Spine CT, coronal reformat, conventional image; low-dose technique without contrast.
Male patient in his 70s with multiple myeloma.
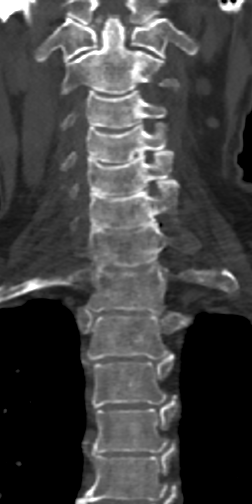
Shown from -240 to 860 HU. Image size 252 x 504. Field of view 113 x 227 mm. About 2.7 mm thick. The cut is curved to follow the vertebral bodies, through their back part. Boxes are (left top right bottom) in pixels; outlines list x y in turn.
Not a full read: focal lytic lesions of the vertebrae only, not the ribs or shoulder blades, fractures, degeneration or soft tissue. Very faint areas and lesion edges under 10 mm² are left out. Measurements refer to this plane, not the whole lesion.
Levels shown: C1 to T5.
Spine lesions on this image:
- 6 x 4 mm focal osteolytic lesion, at (69 72 82 81).
- 7 x 5 mm focal osteolytic lesion, at (98 386 108 400).
- 4 x 3 mm focal osteolytic lesion, at (104 433 111 441).